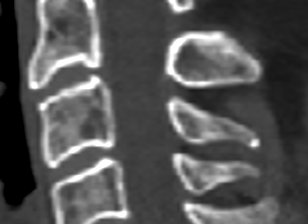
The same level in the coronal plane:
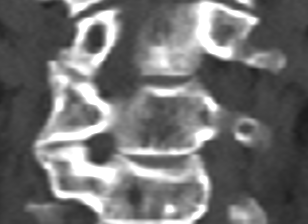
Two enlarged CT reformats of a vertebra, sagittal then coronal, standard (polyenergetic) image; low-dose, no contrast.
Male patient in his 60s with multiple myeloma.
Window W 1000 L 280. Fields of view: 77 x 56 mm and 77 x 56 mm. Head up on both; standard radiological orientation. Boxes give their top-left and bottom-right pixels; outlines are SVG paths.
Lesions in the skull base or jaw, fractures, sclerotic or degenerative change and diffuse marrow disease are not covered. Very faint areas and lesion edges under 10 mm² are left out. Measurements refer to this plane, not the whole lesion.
Region: cervical spine.
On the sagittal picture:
- Focal osteolytic lesion, partly visible, outline M76 0H82L83 28L56 31L50 39L49 32L56 30L54 21L73 14Z.
- Focal osteolytic lesion, 8 x 6 mm, outline M93 108L102 112L106 131L102 135L85 138L80 128L88 111Z.
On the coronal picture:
Focal osteolytic lesion, 6 x 3 mm, at x1=91 y1=26 x2=101 y2=48.
Focal osteolytic lesion, 14 x 10 mm, outline M151 97L173 99L179 103L173 116L179 138L160 143L154 137L147 143L138 138L142 120L153 116V108L146 102Z.
Focal osteolytic lesion, 6 x 4 mm, at x1=126 y1=184 x2=141 y2=208.
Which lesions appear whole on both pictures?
The lesion at x1=80 y1=108 x2=106 y2=138 (sagittal) is the one at x1=138 y1=97 x2=179 y2=143 (coronal): 7 mm front to back, 10 mm side to side, 12 mm tall.